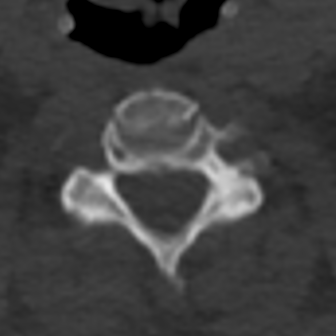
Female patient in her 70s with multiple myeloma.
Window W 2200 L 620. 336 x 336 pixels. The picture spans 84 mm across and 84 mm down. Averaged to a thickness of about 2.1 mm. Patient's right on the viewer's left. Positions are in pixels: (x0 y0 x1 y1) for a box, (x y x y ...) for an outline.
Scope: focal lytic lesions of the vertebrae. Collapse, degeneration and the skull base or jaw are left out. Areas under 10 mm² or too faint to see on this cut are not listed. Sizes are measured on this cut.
Transverse CT image centered on the spine, conventional image; low-dose, no contrast.
The slice lies in the cervical spine.
Levels in the slice: C4 and C5.
The vertebra's cross-section is at (62 120 268 290).
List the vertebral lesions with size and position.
No lytic lesion is recorded on this cut.